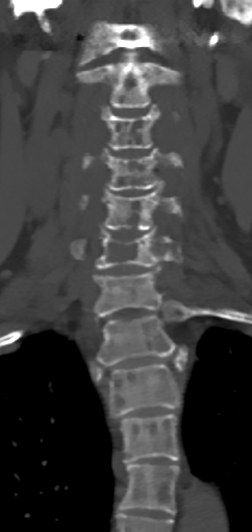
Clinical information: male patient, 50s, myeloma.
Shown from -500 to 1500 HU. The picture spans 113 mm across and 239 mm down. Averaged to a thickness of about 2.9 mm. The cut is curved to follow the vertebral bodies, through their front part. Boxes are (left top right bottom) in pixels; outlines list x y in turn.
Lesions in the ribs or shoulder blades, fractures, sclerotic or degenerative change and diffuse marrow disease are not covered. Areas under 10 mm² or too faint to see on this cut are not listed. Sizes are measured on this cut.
Coronal CT reformat of the spine, monoenergetic 40 keV image; non-contrast, dual-layer spectral CT.
Levels shown: C1 to T5.
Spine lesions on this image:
- Focal osteolytic lesion, 0.6 x 0.5 cm, at (125 77 135 89).
- Focal osteolytic lesion, 1.4 x 1.1 cm, at (116 120 142 143).
- Focal osteolytic lesion, 0.9 x 0.5 cm, seen as 3 separate areas, of which the first was measured, (127 159 145 171), (116 177 126 185) and (131 178 143 184).
- Focal osteolytic lesion, 1.2 x 0.6 cm, at (127 201 139 226).
- Focal osteolytic lesion, 1.5 x 1.0 cm, at (107 240 137 262).
- Focal osteolytic lesion, 0.4 x 0.3 cm, at (114 380 121 387).
- Focal osteolytic lesion, 0.6 x 0.4 cm, at (114 395 124 406).
- Focal osteolytic lesion, 0.6 x 0.5 cm, at (147 422 157 433).
- Focal osteolytic lesion, 0.5 x 0.3 cm, at (163 420 170 430).
- Focal osteolytic lesion, 1.0 x 0.6 cm, at (157 483 170 503).